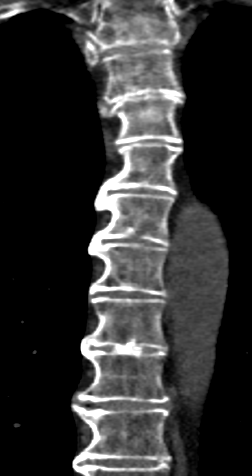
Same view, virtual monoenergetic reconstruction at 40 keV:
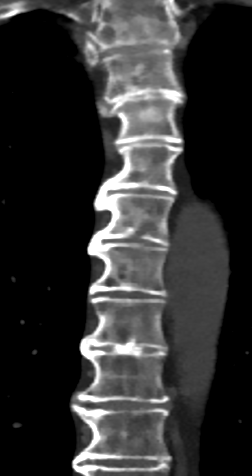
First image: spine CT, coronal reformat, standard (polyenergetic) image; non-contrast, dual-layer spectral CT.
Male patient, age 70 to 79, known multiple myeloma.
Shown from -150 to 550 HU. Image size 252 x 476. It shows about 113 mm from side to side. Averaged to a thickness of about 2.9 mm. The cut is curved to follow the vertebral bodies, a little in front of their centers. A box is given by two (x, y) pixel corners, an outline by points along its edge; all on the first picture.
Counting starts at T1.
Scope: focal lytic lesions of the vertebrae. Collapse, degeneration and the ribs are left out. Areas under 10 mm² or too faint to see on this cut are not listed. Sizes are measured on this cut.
Levels shown: T1 to T10.
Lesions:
[{"label": "lytic lesion", "size": "7 by 6 mm", "location": "in 2 parts (size of the first), (101, 26)-(114, 40) and (102, 10)-(110, 21)"},
{"label": "lytic lesion", "size": "20 by 7 mm", "location": "outline (126, 6) (132, 6) (137, 10) (145, 6) (160, 6) (165, 11) (167, 20) (161, 21) (154, 14) (151, 16) (147, 13) (136, 13) (132, 15) (133, 11) (128, 10)"},
{"label": "lytic lesion", "size": "5 by 4 mm", "location": "(132, 76)-(141, 84)"},
{"label": "lytic lesion", "size": "6 by 4 mm", "location": "(130, 172)-(141, 180)"},
{"label": "lytic lesion", "size": "8 by 6 mm", "location": "(151, 149)-(165, 165)"},
{"label": "lytic lesion", "size": "9 by 6 mm", "location": "in 2 parts (size of the first), (136, 220)-(156, 234) and (147, 203)-(163, 214)"},
{"label": "lytic lesion", "size": "5 by 4 mm", "location": "(105, 278)-(115, 286)"},
{"label": "lytic lesion", "size": "8 by 6 mm", "location": "(116, 327)-(130, 341)"},
{"label": "lytic lesion", "size": "13 by 8 mm", "location": "in 2 parts (size of the first), (112, 357)-(140, 374) and (109, 385)-(123, 394)"},
{"label": "lytic lesion", "size": "14 by 9 mm", "location": "in 2 parts (size of the first), (127, 414)-(151, 438) and (106, 436)-(119, 449)"}]